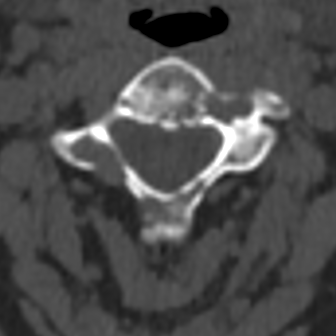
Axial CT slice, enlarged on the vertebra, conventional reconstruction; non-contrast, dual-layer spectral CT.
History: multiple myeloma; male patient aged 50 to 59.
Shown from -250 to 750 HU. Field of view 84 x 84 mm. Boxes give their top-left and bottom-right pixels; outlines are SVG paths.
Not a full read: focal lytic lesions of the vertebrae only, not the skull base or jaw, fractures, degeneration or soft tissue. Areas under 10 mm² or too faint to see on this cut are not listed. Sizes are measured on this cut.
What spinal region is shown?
The slice lies in the cervical spine.
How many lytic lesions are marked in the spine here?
One osteolytic lesion.
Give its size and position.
- 8 by 5 mm osteolytic lesion, at x1=204 y1=96 x2=234 y2=122.